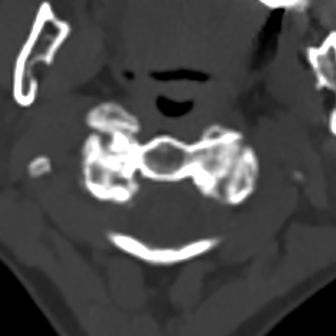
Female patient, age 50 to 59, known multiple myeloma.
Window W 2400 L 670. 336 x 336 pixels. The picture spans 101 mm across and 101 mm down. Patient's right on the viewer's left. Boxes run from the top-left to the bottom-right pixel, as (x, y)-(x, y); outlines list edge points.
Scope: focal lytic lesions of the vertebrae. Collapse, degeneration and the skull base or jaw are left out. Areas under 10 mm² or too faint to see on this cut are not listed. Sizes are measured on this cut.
Axial CT slice, enlarged on the vertebra, virtual monoenergetic reconstruction at 40 keV; non-contrast, dual-layer spectral CT.
The slice cuts parts of C1 and C2.
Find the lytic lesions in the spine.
No lytic lesion was outlined on this cut.